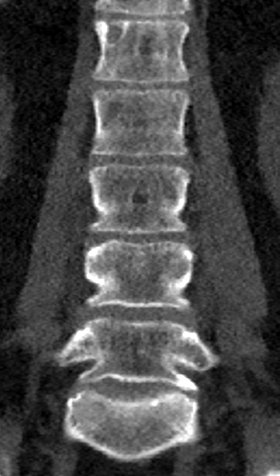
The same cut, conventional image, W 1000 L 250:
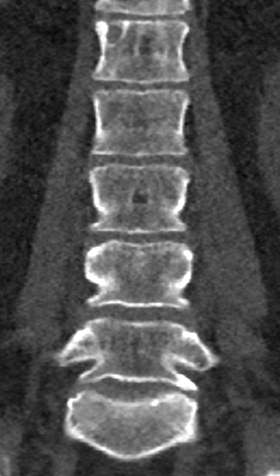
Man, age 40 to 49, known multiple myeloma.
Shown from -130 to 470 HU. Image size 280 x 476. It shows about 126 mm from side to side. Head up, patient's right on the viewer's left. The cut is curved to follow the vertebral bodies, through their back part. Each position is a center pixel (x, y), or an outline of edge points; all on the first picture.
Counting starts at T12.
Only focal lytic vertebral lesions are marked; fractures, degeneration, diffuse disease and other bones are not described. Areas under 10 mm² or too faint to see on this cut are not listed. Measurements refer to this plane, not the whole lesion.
Top picture: coronal CT reformat of the spine, monoenergetic 120 keV image; low-dose, no contrast.
Levels shown: T12 to L5.
Recorded lesions:
8 by 5 mm focal lytic lesion, at center (144, 45).
Summary: one focal lytic lesion.